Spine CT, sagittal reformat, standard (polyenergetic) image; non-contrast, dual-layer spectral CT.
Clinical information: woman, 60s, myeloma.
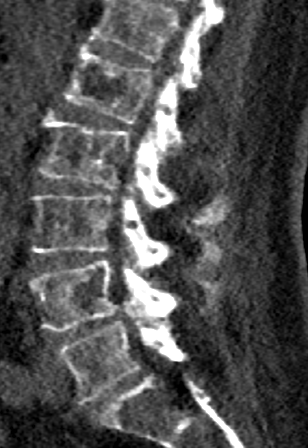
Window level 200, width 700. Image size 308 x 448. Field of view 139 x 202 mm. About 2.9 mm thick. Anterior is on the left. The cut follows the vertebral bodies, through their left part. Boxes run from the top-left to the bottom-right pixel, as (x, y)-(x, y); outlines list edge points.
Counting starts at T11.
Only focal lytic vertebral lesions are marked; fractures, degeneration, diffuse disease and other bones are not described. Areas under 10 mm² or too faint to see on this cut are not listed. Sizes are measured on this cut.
Vertebrae in view: T11 to L5.
Recorded lesions:
2.9 x 1.8 cm osteolytic lesion, outline (90, 64) (97, 65) (101, 69) (99, 72) (108, 80) (116, 79) (123, 73) (127, 75) (125, 93) (138, 95) (133, 110) (125, 114) (117, 114) (115, 110) (121, 103) (120, 97) (98, 99) (82, 93) (87, 74) (85, 70). Osteolytic lesion, 1.6 x 0.8 cm, seen as 3 separate areas, of which the first was measured, (65, 136)-(85, 168), (104, 144)-(123, 165) and (93, 137)-(107, 152). 1.1 x 0.8 cm osteolytic lesion, seen as 2 separate areas, of which the first was measured, (69, 214)-(90, 235) and (42, 211)-(66, 227). 2.0 x 1.2 cm osteolytic lesion, seen as 2 separate areas, of which the first was measured, (72, 268)-(103, 308) and (46, 279)-(55, 294). Osteolytic lesion, 1.6 x 0.8 cm, outline (76, 347) (80, 349) (83, 356) (89, 353) (94, 354) (101, 367) (101, 372) (98, 375) (91, 372) (90, 369) (83, 367) (79, 358) (74, 358) (79, 354) (76, 351).
Total: five osteolytic lesions. Largest: 2.9 x 1.8 cm.